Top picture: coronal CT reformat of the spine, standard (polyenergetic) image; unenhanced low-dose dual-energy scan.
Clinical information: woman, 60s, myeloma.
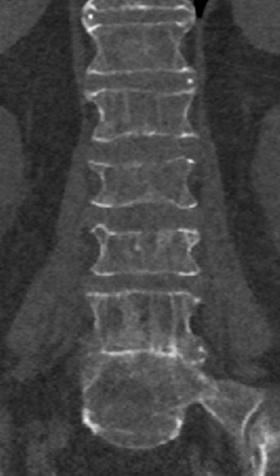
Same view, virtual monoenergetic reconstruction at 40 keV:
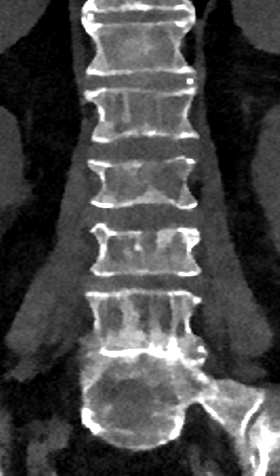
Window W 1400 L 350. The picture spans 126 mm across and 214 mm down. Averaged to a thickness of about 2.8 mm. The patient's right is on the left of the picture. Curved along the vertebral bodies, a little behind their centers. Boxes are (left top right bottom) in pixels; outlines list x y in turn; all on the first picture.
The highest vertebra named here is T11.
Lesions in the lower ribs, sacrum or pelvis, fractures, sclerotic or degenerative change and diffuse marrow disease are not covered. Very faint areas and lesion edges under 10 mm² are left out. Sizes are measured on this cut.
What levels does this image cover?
The image shows T11 to L5.
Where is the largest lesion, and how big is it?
Lytic lesion, 22 by 16 mm, at (132 295 171 331).
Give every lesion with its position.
Lytic lesion, 6 by 2 mm, seen as 2 separate areas, of which the first was measured, (167 193 179 198) and (174 181 183 186).
Lytic lesion, 18 by 12 mm, at (98 298 123 336).
Lytic lesion, 22 by 16 mm, at (132 295 171 331).
Lytic lesion, 7 by 4 mm, at (176 321 184 336).